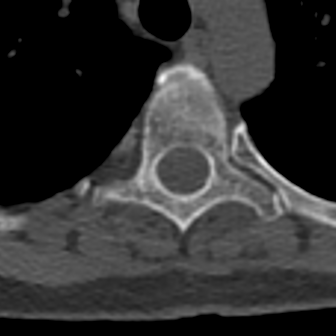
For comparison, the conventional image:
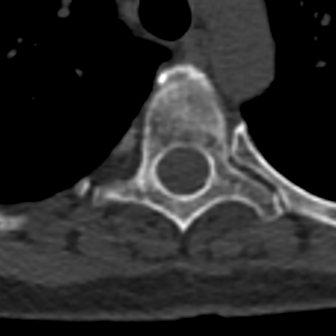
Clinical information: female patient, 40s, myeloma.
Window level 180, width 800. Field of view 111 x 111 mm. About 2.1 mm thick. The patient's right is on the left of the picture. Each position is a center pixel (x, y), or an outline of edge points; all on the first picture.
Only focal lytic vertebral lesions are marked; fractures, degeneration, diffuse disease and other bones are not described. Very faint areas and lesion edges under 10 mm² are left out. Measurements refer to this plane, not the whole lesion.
First image: spine CT, axial close-up, 120 keV virtual monoenergetic image; low-dose technique without contrast.
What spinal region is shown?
The slice lies in the thoracic spine.
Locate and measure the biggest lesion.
- 9 mm osteolytic lesion, at center (162, 132).